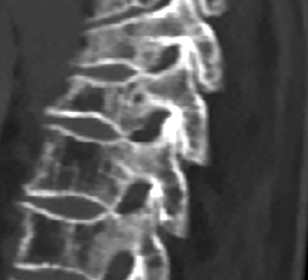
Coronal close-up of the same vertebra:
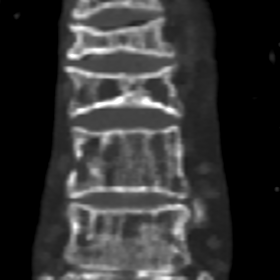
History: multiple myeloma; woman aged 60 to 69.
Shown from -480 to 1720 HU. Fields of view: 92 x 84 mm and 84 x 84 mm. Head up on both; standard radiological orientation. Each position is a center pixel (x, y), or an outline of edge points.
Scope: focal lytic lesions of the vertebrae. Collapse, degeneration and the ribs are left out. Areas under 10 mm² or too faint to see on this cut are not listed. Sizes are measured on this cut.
Two enlarged CT reformats of a vertebra, sagittal then coronal, virtual monoenergetic reconstruction at 40 keV; unenhanced low-dose dual-energy scan.
Region: thoracic spine.
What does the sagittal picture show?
Lytic lesion, 5 mm, at center (125, 50).
Lytic lesion, 11 mm, at center (84, 99).
Lytic lesion, 21 mm, at center (77, 163).
Lytic lesion, 17 mm, seen as 2 separate areas, of which the first was measured, center (46, 239) and outline (97, 223) (103, 228) (94, 233) (89, 242) (87, 264) (81, 266) (76, 254) (79, 245) (75, 238) (75, 229) (78, 225) (93, 226).
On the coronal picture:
- Lytic lesion, 14 mm, outline (105, 78) (112, 79) (118, 84) (117, 95) (94, 99) (88, 103) (80, 103) (74, 97) (74, 91) (86, 87) (86, 93) (93, 99) (100, 81).
- Lytic lesion, 9 mm, at center (156, 90).
- Lytic lesion, 17 mm, seen as 3 separate areas, of which the first was measured, outline (93, 138) (98, 139) (100, 151) (118, 141) (117, 163) (121, 166) (115, 173) (115, 181) (111, 185) (106, 184) (107, 162) (99, 155) (86, 163) (88, 179) (80, 181) (77, 178) (74, 165) (83, 156) (83, 146), outline (155, 135) (160, 135) (164, 139) (161, 149) (167, 168) (164, 173) (165, 180) (162, 180) (158, 172) (155, 152) (150, 142) and center (176, 184).
- Lytic lesion, 16 mm, seen as 2 separate areas, of which the first was measured, outline (164, 212) (170, 214) (169, 223) (145, 221) (138, 225) (131, 237) (123, 237) (122, 229) (127, 216) (147, 215) (153, 218) and center (84, 244).
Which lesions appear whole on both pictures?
Sagittal center (84, 99) matches coronal center (156, 90); AP 11 mm, transverse 8 mm, craniocaudal 8 mm.